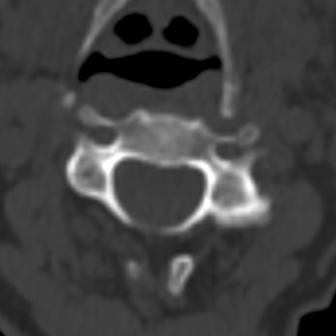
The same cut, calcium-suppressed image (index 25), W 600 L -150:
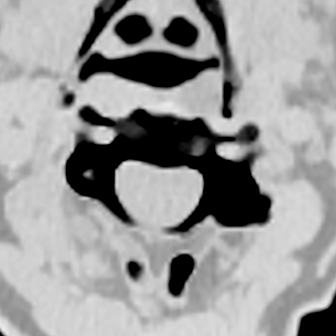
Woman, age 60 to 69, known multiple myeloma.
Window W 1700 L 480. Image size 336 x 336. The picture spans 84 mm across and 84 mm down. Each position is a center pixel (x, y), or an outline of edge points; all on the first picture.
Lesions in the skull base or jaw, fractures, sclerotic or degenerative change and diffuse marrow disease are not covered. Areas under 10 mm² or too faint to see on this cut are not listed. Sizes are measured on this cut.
First image: spine CT, axial close-up, standard (polyenergetic) image; low-dose, no contrast.
The slice lies in the cervical spine.
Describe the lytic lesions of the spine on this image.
No focal lytic lesion is marked on this image.